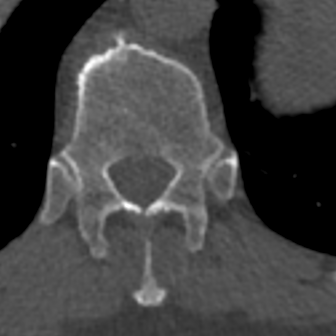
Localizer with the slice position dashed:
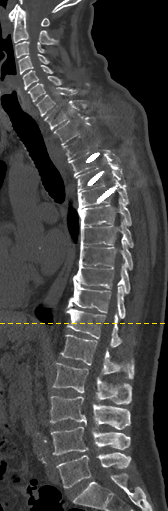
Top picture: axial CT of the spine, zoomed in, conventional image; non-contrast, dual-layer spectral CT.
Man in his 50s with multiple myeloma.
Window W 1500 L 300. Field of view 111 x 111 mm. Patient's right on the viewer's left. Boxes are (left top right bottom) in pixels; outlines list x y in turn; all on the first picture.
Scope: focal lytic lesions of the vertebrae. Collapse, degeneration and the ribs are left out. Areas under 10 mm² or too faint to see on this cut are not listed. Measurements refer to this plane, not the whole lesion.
Levels in the slice: T11 and T12.
T12 lies at (60 36 222 257).
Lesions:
- Focal lytic lesion, 7 x 4 mm, at (84 191 104 204).